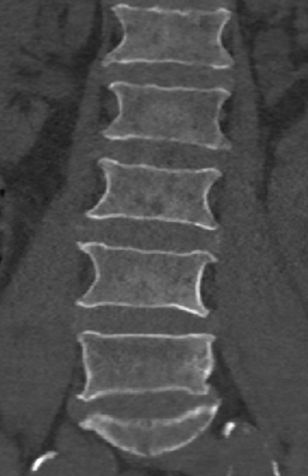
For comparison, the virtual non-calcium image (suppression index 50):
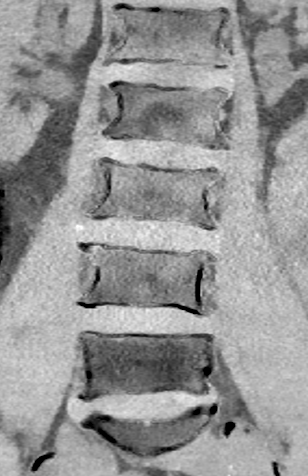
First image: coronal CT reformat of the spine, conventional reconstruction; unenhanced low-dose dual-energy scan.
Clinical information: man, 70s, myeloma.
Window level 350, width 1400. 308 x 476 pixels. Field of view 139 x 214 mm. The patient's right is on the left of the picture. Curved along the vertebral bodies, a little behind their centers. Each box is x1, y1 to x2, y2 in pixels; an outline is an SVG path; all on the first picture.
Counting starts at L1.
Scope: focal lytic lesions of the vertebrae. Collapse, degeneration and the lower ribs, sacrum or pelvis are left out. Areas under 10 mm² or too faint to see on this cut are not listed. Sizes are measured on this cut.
The image shows L1 to L5.
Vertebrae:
L1: x1=102 y1=4 x2=231 y2=68
L2: x1=102 y1=81 x2=229 y2=148
L3: x1=85 y1=158 x2=221 y2=228
L4: x1=76 y1=243 x2=216 y2=316
L5: x1=76 y1=330 x2=214 y2=400
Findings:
| Label | Size on this cut | Position |
|---|---|---|
| lytic lesion | 9 mm | x1=199 y1=17 x2=218 y2=30 |